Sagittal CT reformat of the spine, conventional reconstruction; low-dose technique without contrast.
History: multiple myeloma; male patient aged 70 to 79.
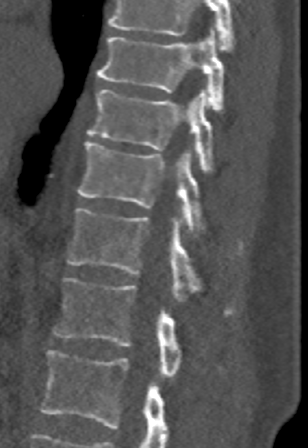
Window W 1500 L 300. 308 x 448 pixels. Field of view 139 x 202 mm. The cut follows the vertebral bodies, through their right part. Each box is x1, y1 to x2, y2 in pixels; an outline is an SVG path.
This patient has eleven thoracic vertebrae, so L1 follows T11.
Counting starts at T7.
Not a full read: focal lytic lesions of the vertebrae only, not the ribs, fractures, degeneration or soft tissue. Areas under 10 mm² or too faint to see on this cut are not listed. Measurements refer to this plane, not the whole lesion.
Vertebrae in view: T7 to L3.
Findings:
Lytic lesion, 7 x 4 mm, at x1=111 y1=366 x2=120 y2=379.
In all, one lytic lesion on this image.